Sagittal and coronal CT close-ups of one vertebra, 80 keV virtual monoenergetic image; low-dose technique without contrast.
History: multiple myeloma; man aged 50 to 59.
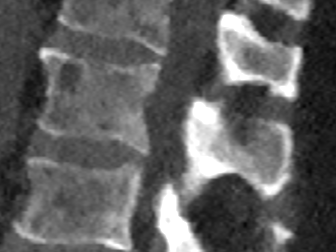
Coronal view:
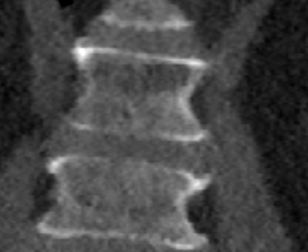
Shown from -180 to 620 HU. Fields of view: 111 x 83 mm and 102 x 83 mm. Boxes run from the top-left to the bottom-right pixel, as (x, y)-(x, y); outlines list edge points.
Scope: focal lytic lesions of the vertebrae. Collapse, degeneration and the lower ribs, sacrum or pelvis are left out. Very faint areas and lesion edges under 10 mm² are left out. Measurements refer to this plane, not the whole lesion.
The pictures show the thoracic and lumbar spine.
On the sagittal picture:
10 x 7 mm osteolytic lesion, at (59, 62)-(80, 92). Osteolytic lesion, 8 x 5 mm, at (55, 192)-(74, 212).
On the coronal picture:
Osteolytic lesion, 25 x 11 mm, at (117, 62)-(190, 98). 4 x 3 mm osteolytic lesion, at (49, 201)-(62, 211). 5 x 4 mm osteolytic lesion, at (129, 208)-(143, 219). Osteolytic lesion, 8 x 6 mm, at (152, 197)-(174, 214).
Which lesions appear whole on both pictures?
The lesion at (59, 62)-(80, 92) (sagittal) is the one at (117, 62)-(190, 98) (coronal): 7 mm front to back, 24 mm side to side, 12 mm tall.
Sagittal (55, 192)-(74, 212) matches coronal (152, 197)-(174, 214); AP 6 mm, transverse 7 mm, craniocaudal 7 mm.